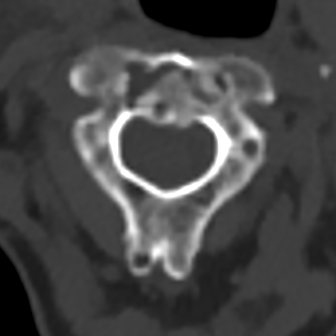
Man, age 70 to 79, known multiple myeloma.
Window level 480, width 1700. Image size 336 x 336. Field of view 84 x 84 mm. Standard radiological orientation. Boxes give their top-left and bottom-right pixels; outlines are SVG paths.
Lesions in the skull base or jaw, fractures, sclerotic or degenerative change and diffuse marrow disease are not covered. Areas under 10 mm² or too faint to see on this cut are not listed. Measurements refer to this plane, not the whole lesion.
Transverse CT image centered on the spine, virtual monoenergetic reconstruction at 40 keV; low-dose technique without contrast.
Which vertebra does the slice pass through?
This is C2.
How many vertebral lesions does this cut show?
One focal lytic lesion.
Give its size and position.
Focal lytic lesion, 16 x 10 mm, seen as 2 separate areas, of which the first was measured, outline M131 61L139 62L148 71L168 63L176 65L177 68L165 76V80L173 86L152 87L136 97L131 106H126L129 75L125 67Z and outline M186 69L194 74L196 88L210 98L208 103L193 95L191 86L184 82Z.